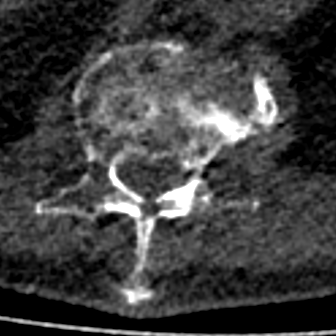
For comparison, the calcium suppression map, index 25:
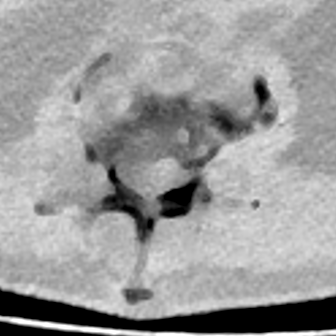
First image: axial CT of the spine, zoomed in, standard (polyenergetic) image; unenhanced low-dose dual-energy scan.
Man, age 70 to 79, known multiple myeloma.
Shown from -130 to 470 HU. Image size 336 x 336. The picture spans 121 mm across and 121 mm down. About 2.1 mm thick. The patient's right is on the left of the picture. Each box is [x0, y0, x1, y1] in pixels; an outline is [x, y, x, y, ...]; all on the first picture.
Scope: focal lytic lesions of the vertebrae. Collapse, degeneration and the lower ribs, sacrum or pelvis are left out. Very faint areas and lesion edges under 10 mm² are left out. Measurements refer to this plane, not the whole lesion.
Lumbar spine.
The slice passes through L1.
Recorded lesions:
9 x 5 mm osteolytic lesion, at [78, 96, 96, 117].
8 x 6 mm osteolytic lesion, at [91, 164, 106, 184].
11 x 6 mm osteolytic lesion, outline [146, 129, 151, 129, 153, 135, 166, 144, 164, 150, 150, 150, 147, 145, 141, 144, 137, 140, 137, 136].
8 x 6 mm osteolytic lesion, at [140, 53, 158, 71].
6 x 4 mm osteolytic lesion, at [175, 127, 188, 141].
5 x 3 mm osteolytic lesion, at [197, 145, 207, 155].